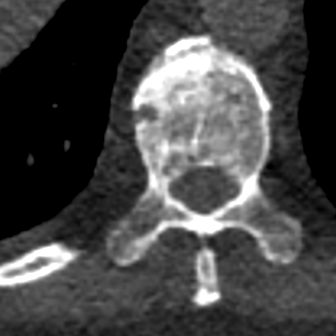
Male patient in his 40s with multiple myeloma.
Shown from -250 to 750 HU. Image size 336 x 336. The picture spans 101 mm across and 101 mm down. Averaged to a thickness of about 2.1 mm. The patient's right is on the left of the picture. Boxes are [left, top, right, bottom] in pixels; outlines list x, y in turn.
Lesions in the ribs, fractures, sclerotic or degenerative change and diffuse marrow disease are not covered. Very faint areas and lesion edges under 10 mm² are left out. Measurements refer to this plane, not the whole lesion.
Axial CT of the spine, zoomed in, conventional reconstruction; low-dose, no contrast.
Region: thoracic spine.
The slice cuts parts of T9 and T10.
Findings:
Osteolytic lesion, 5 x 4 mm, at [139, 107, 154, 119].